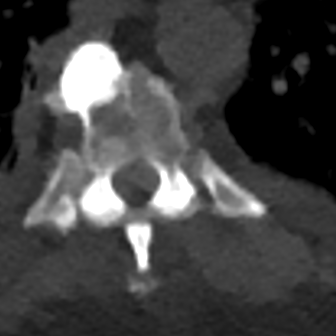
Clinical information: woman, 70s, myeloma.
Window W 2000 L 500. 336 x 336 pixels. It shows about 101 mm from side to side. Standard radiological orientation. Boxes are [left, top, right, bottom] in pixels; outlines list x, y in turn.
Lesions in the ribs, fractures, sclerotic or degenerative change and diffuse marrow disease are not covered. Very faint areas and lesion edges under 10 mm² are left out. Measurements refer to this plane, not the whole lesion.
Spine CT, axial close-up, monoenergetic 40 keV image; low-dose technique without contrast.
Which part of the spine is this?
Region: thoracic spine.
Vertebra: [60, 42, 195, 226].
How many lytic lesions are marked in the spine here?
Two lytic lesions.
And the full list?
13 x 9 mm lytic lesion, at [92, 107, 134, 137].
5 x 3 mm lytic lesion, at [167, 143, 182, 154].